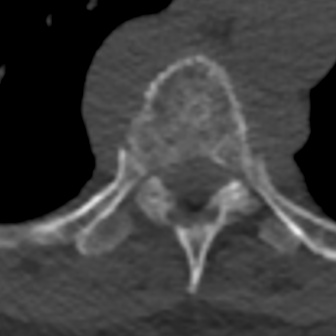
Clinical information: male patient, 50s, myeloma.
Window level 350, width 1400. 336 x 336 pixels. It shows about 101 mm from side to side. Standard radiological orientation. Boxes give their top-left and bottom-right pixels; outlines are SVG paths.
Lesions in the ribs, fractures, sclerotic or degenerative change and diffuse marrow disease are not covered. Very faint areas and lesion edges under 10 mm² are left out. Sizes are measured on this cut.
Axial CT slice, enlarged on the vertebra, conventional image; low-dose, no contrast.
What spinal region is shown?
Region: thoracic spine.
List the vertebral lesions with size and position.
- 12 x 5 mm focal lytic lesion, outline M188 66L203 72L205 76L178 78L175 87H168V79Z.